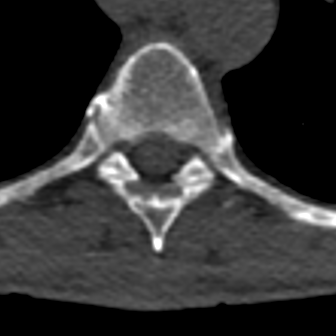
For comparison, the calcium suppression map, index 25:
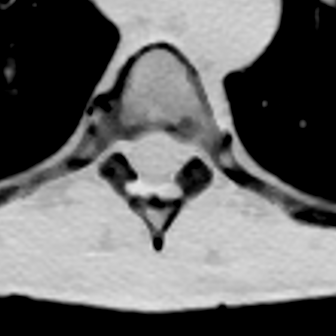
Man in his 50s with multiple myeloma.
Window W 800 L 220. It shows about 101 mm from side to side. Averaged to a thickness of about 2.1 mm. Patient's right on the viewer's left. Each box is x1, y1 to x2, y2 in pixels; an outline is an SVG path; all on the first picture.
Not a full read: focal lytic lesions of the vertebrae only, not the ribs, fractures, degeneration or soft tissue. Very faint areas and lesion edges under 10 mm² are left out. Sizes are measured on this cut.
First image: axial CT of the spine, zoomed in, standard (polyenergetic) image; low-dose, no contrast.
The slice lies in the thoracic spine.
The vertebra's cross-section is at x1=98 y1=43 x2=218 y2=249.
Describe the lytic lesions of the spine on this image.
No lytic lesion was outlined on this cut.